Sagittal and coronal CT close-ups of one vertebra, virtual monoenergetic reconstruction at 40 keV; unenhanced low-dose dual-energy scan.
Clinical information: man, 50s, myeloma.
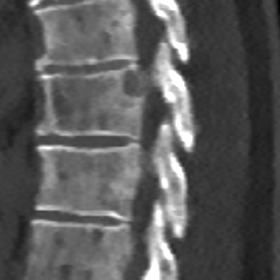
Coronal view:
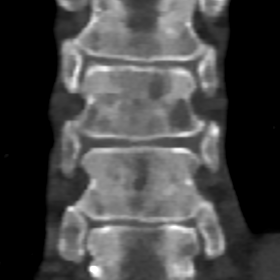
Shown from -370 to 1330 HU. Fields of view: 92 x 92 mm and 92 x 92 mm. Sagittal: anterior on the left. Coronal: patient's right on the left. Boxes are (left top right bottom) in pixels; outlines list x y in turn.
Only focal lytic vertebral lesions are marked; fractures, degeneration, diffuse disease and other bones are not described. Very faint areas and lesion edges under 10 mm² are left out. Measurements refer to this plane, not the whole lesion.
The pictures show the thoracic spine.
The pictures are centered on T7. Neighbors in view: T6, T8 and T9.
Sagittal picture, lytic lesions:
Focal lytic lesion, 1.4 x 0.5 cm, outline (54 83 59 86 60 93 69 108 68 120 61 124 58 122 53 107). 0.8 x 0.3 cm focal lytic lesion, at (126 70 136 94). Focal lytic lesion, partly visible, at (58 265 71 279).
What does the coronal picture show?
Focal lytic lesion, 0.8 x 0.4 cm, at (149 75 162 99). 0.9 x 0.6 cm focal lytic lesion, outline (180 101 184 102 184 107 190 117 190 122 183 127 177 126 177 122 171 118 171 111). Focal lytic lesion, 1.0 x 0.3 cm, at (135 159 145 189).
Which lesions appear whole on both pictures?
The lesion at (126 70 136 94) (sagittal) is the one at (149 75 162 99) (coronal): 3 mm front to back, 4 mm side to side, 8 mm tall.